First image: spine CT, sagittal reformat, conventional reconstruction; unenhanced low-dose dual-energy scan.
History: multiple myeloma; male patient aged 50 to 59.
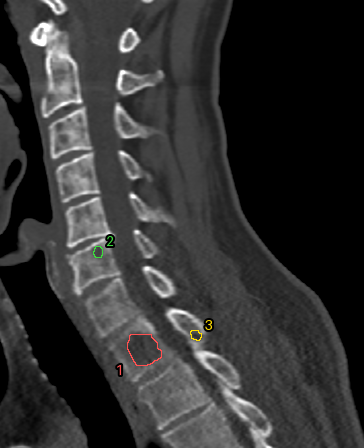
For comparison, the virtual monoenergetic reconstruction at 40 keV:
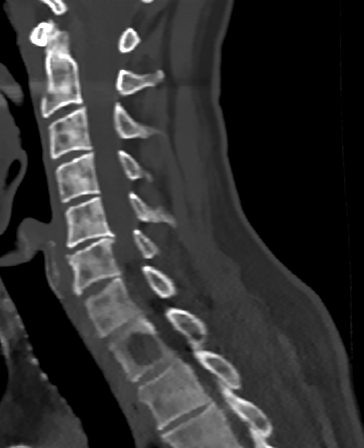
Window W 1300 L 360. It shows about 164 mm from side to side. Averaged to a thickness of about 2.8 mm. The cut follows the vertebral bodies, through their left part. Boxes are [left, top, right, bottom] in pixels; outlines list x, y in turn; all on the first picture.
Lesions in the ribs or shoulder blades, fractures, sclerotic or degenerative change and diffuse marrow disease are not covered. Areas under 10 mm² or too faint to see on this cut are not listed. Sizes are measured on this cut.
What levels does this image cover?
Levels shown: C1 to T4.
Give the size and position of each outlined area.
1. Lytic lesion, 16 x 13 mm, outline [131, 335, 150, 335, 156, 343, 156, 348, 160, 351, 160, 356, 149, 363, 137, 364, 128, 348]; about 10 HU inside.
2. Lytic lesion, 5 x 3 mm, at [94, 247, 101, 256].
3. Lytic lesion, 5 x 4 mm, at [191, 331, 200, 339].